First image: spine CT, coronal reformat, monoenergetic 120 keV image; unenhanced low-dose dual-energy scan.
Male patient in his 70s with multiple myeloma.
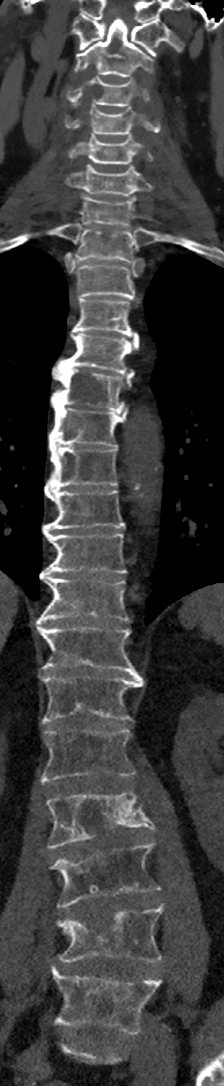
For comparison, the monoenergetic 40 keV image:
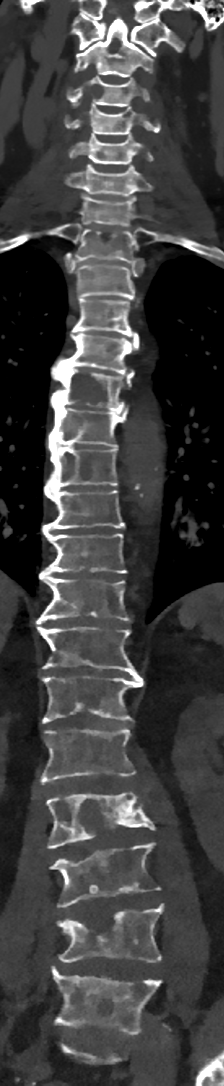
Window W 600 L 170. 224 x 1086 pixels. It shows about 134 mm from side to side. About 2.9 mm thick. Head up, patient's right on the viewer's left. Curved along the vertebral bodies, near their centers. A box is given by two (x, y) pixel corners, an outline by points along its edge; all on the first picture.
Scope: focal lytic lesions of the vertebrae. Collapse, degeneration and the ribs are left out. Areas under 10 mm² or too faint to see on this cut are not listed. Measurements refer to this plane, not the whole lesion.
Vertebrae in view: C1 to L5.
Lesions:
[{"label": "focal osteolytic lesion", "size": "13 x 9 mm", "location": "(108, 37)-(124, 56)"},
{"label": "focal osteolytic lesion", "size": "10 x 8 mm", "location": "(89, 84)-(103, 98)"},
{"label": "focal osteolytic lesion", "size": "5 x 3 mm", "location": "(123, 112)-(130, 117)"},
{"label": "focal osteolytic lesion", "size": "6 x 3 mm", "location": "(96, 152)-(104, 157)"},
{"label": "focal osteolytic lesion", "size": "6 x 3 mm", "location": "(88, 203)-(98, 207)"},
{"label": "focal osteolytic lesion", "size": "6 x 6 mm", "location": "(100, 232)-(109, 241)"},
{"label": "focal osteolytic lesion", "size": "4 x 3 mm", "location": "(117, 283)-(122, 289)"},
{"label": "focal osteolytic lesion", "size": "6 x 3 mm", "location": "(107, 345)-(115, 351)"},
{"label": "focal osteolytic lesion", "size": "25 x 19 mm", "location": "outline (76, 373) (87, 373) (99, 381) (106, 390) (106, 401) (98, 401) (96, 403) (87, 401) (84, 404) (75, 404) (75, 401) (70, 399) (70, 393) (72, 391) (72, 377)"},
{"label": "focal osteolytic lesion", "size": "16 x 7 mm", "location": "(63, 453)-(74, 479)"},
{"label": "focal osteolytic lesion", "size": "14 x 8 mm", "location": "(79, 458)-(92, 479)"},
{"label": "focal osteolytic lesion", "size": "11 x 9 mm", "location": "(103, 506)-(117, 522)"},
{"label": "focal osteolytic lesion", "size": "17 x 7 mm", "location": "(106, 587)-(118, 613)"},
{"label": "focal osteolytic lesion", "size": "6 x 3 mm", "location": "(53, 654)-(58, 662)"},
{"label": "focal osteolytic lesion", "size": "12 x 9 mm", "location": "(80, 693)-(100, 707)"},
{"label": "focal osteolytic lesion", "size": "14 x 9 mm", "location": "(55, 799)-(71, 820)"},
{"label": "focal osteolytic lesion", "size": "21 x 16 mm", "location": "(78, 799)-(108, 831)"},
{"label": "focal osteolytic lesion", "size": "24 x 13 mm", "location": "(109, 850)-(143, 873)"},
{"label": "focal osteolytic lesion", "size": "12 x 8 mm", "location": "(137, 876)-(155, 888)"},
{"label": "focal osteolytic lesion", "size": "19 x 11 mm", "location": "(87, 925)-(110, 950)"},
{"label": "focal osteolytic lesion", "size": "6 x 4 mm", "location": "(124, 938)-(131, 946)"},
{"label": "focal osteolytic lesion", "size": "11 x 9 mm", "location": "(98, 999)-(113, 1015)"},
{"label": "focal osteolytic lesion", "size": "11 x 10 mm", "location": "(133, 983)-(149, 999)"}]